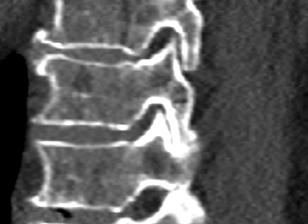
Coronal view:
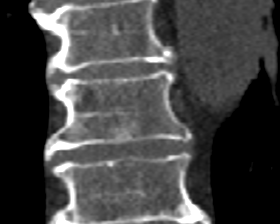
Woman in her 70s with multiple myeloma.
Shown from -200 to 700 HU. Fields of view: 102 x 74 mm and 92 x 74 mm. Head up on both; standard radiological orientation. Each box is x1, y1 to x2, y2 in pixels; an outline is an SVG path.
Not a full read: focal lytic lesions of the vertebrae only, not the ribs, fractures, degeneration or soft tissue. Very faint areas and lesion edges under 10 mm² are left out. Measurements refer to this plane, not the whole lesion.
Two enlarged CT reformats of a vertebra, sagittal then coronal, conventional image; low-dose technique without contrast.
The pictures show the thoracic spine.
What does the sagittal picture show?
[{"label": "lytic lesion", "size": "partly visible", "location": "x1=120 y1=0 x2=133 y2=22"},
{"label": "lytic lesion", "size": "9 by 6 mm", "location": "outline M81 66L85 67L91 77L90 91H79L72 84Z"}]
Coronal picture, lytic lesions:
[{"label": "lytic lesion", "size": "7 by 4 mm", "location": "x1=132 y1=34 x2=145 y2=54"},
{"label": "lytic lesion", "size": "9 by 6 mm", "location": "x1=76 y1=86 x2=97 y2=111"}]
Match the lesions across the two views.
Sagittal x1=72 y1=66 x2=91 y2=91 matches coronal x1=76 y1=86 x2=97 y2=111; AP 6 mm, transverse 7 mm, craniocaudal 8 mm.